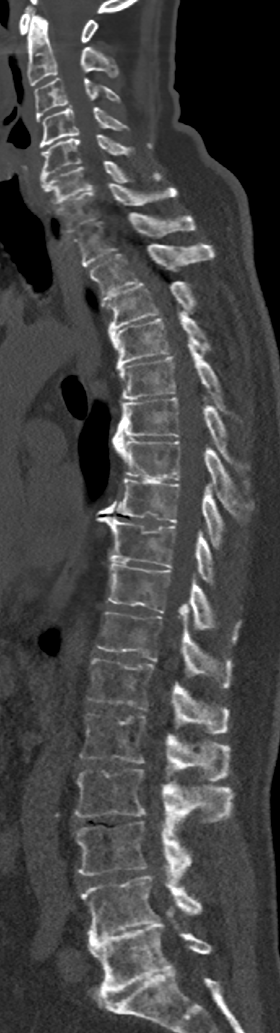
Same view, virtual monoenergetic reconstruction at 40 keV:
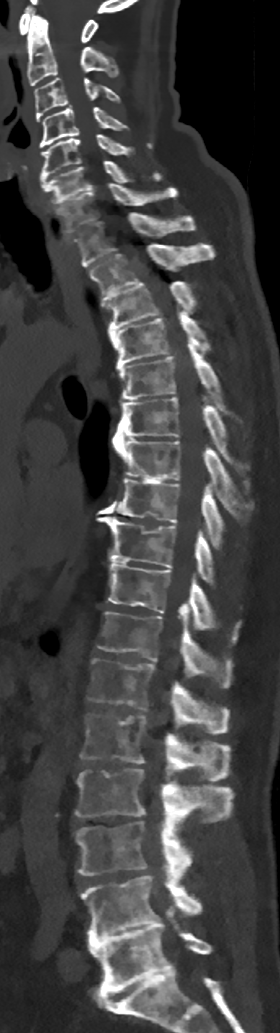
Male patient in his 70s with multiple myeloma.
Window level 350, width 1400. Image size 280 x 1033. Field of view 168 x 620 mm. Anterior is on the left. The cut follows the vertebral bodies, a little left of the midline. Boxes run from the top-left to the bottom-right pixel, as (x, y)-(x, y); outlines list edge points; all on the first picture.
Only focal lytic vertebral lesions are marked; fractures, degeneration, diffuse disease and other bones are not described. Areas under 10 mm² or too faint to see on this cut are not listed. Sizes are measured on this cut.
First image: sagittal reconstruction of a spine CT, standard (polyenergetic) image; non-contrast, dual-layer spectral CT.
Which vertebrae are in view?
The image shows C1 to L5.
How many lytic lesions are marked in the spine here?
25 focal lytic lesions.
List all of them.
- Focal lytic lesion, 7 mm, at (34, 56)-(42, 64).
- Focal lytic lesion, 4 mm, at (55, 81)-(60, 87).
- Focal lytic lesion, 10 mm, seen as 2 separate areas, of which the first was measured, (48, 122)-(57, 136) and (63, 120)-(73, 131); mean about 0 HU.
- Focal lytic lesion, 17 mm, at (48, 146)-(63, 171); mean about 40 HU.
- Focal lytic lesion, 7 mm, at (68, 152)-(76, 162).
- Focal lytic lesion, 4 mm, at (69, 207)-(75, 213).
- Focal lytic lesion, 7 mm, at (82, 204)-(91, 213).
- Focal lytic lesion, 5 mm, at (89, 249)-(96, 256).
- Focal lytic lesion, 4 mm, at (92, 226)-(97, 232).
- Focal lytic lesion, 7 mm, at (118, 313)-(127, 320).
- Focal lytic lesion, 10 mm, seen as 2 separate areas, of which the first was measured, (128, 328)-(137, 343) and (126, 346)-(135, 353).
- Focal lytic lesion, 10 mm, at (133, 381)-(148, 394); mean about 60 HU.
- Focal lytic lesion, 14 mm, at (131, 409)-(144, 431); mean about 30 HU.
- Focal lytic lesion, 5 mm, at (167, 402)-(171, 409).
- Focal lytic lesion, 6 mm, at (169, 421)-(174, 429).
- Focal lytic lesion, 6 mm, at (157, 451)-(163, 459).
- Focal lytic lesion, 5 mm, seen as 2 separate areas, of which the first was measured, (170, 451)-(176, 457) and (169, 461)-(174, 467).
- Focal lytic lesion, 11 mm, at (133, 486)-(148, 497); mean about 30 HU.
- Focal lytic lesion, 18 mm, at (120, 529)-(140, 554); mean about 30 HU.
- Focal lytic lesion, 6 mm, at (165, 539)-(171, 546).
- Focal lytic lesion, 5 mm, at (131, 575)-(137, 582).
- Focal lytic lesion, 7 mm, at (96, 637)-(104, 645).
- Focal lytic lesion, 15 mm, at (128, 718)-(138, 741); mean about -20 HU.
- Focal lytic lesion, 10 mm, at (103, 850)-(112, 864).
- Focal lytic lesion, 9 mm, at (120, 943)-(128, 957).